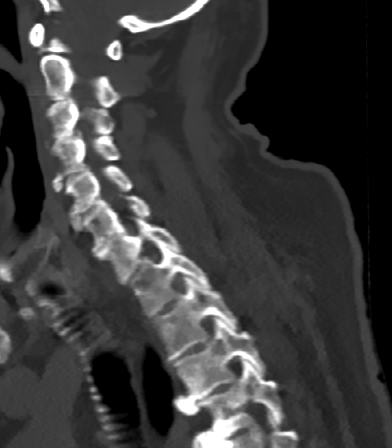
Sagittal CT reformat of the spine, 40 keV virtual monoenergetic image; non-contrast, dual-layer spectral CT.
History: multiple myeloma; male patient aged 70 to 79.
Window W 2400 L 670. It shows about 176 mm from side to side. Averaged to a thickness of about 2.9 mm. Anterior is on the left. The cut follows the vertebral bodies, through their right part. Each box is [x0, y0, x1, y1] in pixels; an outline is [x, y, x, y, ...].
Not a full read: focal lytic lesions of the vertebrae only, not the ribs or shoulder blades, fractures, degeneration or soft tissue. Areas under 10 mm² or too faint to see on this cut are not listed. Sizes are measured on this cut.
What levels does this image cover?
Vertebrae in view: C1 to T5.
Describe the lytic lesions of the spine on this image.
No lytic lesion is recorded on this cut.